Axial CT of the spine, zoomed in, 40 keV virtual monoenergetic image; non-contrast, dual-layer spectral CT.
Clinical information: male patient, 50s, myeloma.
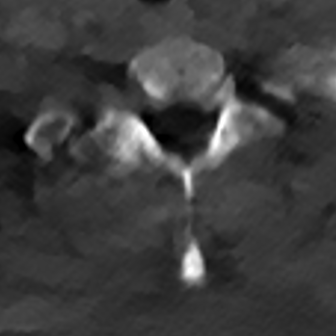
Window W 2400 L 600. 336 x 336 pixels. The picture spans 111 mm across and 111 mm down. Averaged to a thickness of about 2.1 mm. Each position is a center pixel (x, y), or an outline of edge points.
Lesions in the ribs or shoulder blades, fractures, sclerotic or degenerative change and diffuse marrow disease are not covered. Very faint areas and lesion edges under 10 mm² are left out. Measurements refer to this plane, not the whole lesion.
The slice lies in the cervical and thoracic spine.
Levels in the slice: C7 and T1.
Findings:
No focal lytic lesion is marked on this image.